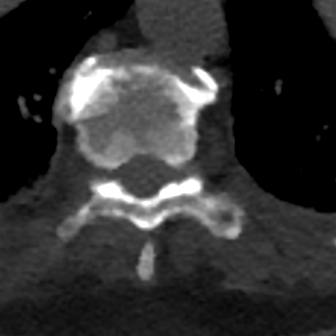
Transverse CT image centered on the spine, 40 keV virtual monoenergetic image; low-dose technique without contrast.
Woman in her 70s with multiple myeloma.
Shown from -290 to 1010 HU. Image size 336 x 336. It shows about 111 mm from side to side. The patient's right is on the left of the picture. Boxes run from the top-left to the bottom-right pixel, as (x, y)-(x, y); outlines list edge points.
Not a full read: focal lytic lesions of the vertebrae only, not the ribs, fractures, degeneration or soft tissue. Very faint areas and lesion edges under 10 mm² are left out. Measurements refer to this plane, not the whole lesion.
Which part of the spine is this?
Region: thoracic spine.
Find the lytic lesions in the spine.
No focal lytic lesion is marked on this image.